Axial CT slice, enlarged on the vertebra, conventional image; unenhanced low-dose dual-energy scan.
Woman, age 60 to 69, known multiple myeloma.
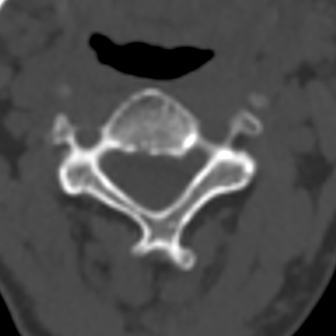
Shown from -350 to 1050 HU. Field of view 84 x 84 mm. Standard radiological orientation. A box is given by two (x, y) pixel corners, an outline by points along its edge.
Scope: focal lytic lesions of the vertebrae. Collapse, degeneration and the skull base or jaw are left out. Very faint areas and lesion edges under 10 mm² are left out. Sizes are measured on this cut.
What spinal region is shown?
The slice lies in the cervical spine.
Level: C3.
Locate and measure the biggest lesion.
No lytic lesion is recorded on this cut.